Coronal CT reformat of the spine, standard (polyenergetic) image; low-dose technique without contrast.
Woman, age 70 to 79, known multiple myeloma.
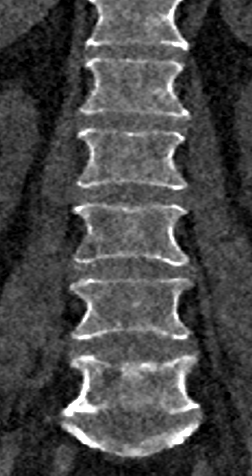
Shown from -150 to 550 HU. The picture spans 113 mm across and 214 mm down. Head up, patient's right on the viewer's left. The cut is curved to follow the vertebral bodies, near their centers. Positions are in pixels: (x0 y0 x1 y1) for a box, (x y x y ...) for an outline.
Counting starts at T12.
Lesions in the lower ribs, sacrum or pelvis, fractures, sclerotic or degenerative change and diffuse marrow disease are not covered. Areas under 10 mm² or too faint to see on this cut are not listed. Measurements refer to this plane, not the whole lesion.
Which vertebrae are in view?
The image shows T12 to L5.
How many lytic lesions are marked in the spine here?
Three focal osteolytic lesions.
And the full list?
9 mm focal osteolytic lesion, at (81 241 97 257).
12 mm focal osteolytic lesion, at (100 368 121 389).
8 mm focal osteolytic lesion, at (148 375 165 384).